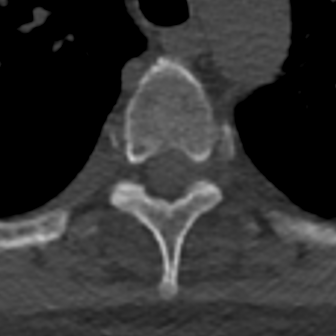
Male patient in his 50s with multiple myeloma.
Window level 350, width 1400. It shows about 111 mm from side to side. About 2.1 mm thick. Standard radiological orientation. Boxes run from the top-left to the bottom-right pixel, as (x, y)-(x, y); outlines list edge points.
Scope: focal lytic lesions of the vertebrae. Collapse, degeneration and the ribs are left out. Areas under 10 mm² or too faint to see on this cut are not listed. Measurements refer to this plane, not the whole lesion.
Transverse CT image centered on the spine, conventional reconstruction; unenhanced low-dose dual-energy scan.
Region: thoracic spine.
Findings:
No lytic lesion was outlined on this cut.